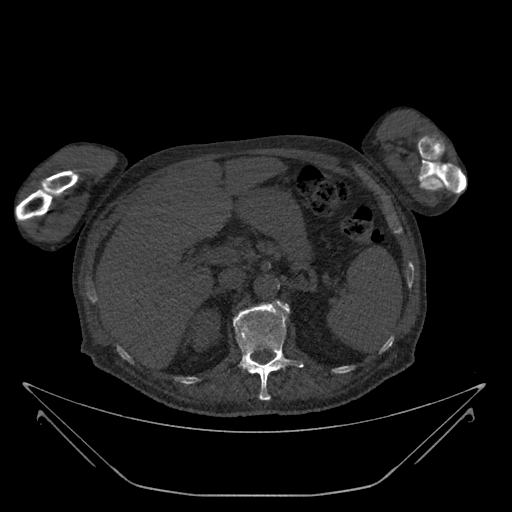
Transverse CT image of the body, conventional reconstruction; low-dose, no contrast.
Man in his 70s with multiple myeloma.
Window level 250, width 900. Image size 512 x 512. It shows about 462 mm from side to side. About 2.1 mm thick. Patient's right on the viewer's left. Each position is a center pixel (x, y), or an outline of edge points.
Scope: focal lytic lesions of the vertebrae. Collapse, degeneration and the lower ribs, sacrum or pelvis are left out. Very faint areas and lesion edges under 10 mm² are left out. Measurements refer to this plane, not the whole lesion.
Lumbar spine.
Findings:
No focal lytic lesion is marked on this image.